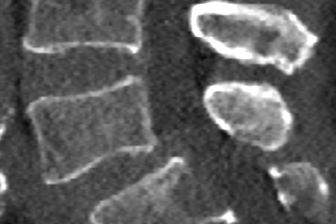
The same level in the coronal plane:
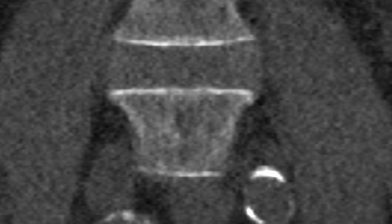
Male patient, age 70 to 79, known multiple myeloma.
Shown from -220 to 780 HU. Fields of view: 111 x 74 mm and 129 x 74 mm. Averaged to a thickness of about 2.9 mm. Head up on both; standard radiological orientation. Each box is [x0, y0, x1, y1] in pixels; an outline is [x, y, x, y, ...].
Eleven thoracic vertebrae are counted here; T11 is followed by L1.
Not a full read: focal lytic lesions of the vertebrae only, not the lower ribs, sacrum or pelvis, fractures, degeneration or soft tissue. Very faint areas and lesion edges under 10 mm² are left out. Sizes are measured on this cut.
Spine CT, one level in sagittal and coronal reformats, standard (polyenergetic) image; non-contrast, dual-layer spectral CT.
Lumbar spine.
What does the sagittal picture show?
14 by 6 mm lytic lesion, at [43, 110, 63, 148]; attenuation near 60 HU.
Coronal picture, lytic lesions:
10 by 7 mm lytic lesion, at [175, 108, 196, 137]; attenuation near 60 HU.
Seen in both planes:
Sagittal [43, 110, 63, 148] matches coronal [175, 108, 196, 137]; AP 7 mm, transverse 7 mm, craniocaudal 13 mm.